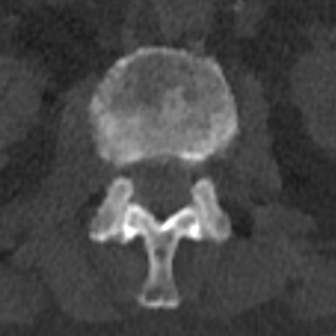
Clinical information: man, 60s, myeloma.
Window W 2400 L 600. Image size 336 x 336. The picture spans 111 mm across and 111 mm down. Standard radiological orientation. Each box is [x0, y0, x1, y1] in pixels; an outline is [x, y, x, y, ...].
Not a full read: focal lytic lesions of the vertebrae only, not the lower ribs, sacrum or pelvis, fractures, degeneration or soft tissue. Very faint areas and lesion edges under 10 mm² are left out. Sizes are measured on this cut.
Axial CT of the spine, zoomed in, monoenergetic 40 keV image; low-dose technique without contrast.
The slice lies in the lumbar spine.
Levels in the slice: L1 and L2.
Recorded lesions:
No lytic lesion is recorded on this cut.